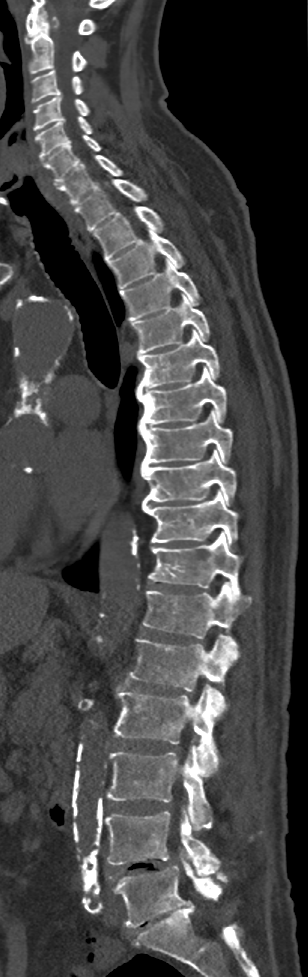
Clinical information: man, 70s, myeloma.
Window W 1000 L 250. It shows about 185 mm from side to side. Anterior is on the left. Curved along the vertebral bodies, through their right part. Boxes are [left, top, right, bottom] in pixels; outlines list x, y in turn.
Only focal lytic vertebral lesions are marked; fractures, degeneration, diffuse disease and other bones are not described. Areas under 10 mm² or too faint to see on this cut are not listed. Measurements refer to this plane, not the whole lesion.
Sagittal reconstruction of a spine CT, standard (polyenergetic) image; non-contrast, dual-layer spectral CT.
The image shows C1 to L5.
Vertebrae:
C1: [26, 7, 94, 37]; C2: [26, 16, 85, 73]; C3: [31, 70, 82, 102]; C4: [33, 96, 88, 129]; C5: [35, 117, 92, 158]; C6: [44, 135, 100, 183]; C7: [57, 155, 121, 204]; T1: [75, 179, 147, 229]; T2: [93, 207, 163, 260]; T3: [108, 230, 183, 287]; T4: [121, 259, 199, 320]; T5: [131, 295, 210, 353]; T6: [137, 330, 219, 391]; T7: [137, 367, 226, 426]; T8: [139, 411, 232, 466]; T9: [140, 450, 235, 506]; T10: [143, 491, 237, 544]; T11: [148, 533, 240, 598]; T12: [142, 582, 250, 662]; L1: [130, 635, 231, 716]; L2: [114, 685, 222, 776]; L3: [107, 746, 211, 829]; L4: [105, 812, 222, 877]; L5: [115, 864, 220, 926]
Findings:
Osteolytic lesion, 0.5 x 0.3 cm, at [161, 554, 166, 562]. 0.9 x 0.7 cm osteolytic lesion, at [195, 549, 208, 560]. 0.6 x 0.4 cm osteolytic lesion, at [158, 880, 168, 888].
Total: three osteolytic lesions. The largest measures 0.9 x 0.7 cm.